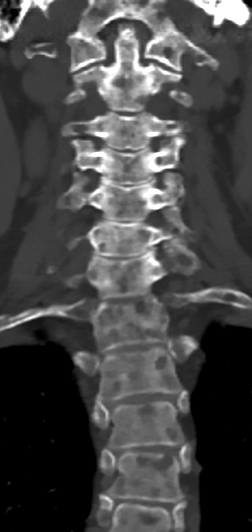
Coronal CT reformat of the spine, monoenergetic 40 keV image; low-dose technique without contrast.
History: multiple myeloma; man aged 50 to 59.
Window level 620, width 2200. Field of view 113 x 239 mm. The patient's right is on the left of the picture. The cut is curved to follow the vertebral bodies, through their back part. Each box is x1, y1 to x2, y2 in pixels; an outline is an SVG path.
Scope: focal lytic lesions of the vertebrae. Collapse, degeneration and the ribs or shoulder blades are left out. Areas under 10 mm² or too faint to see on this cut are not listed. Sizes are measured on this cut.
The image shows C1 to T5.
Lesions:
0.7 x 0.3 cm lytic lesion, at x1=119 y1=278 x2=126 y2=292. Lytic lesion, 0.8 x 0.6 cm, at x1=134 y1=301 x2=148 y2=314. 0.7 x 0.5 cm lytic lesion, in 2 parts (size of the first), x1=156 y1=357 x2=166 y2=369 and x1=162 y1=375 x2=172 y2=383. 0.8 x 0.4 cm lytic lesion, at x1=139 y1=405 x2=155 y2=414. 1.2 x 0.7 cm lytic lesion, at x1=116 y1=476 x2=140 y2=494. 1.6 x 1.0 cm lytic lesion, outline M166 455H169L172 458V463L168 466L164 476L159 470L150 466L139 465L136 461L138 457H145L152 462H156Z. 0.9 x 0.5 cm lytic lesion, at x1=140 y1=514 x2=159 y2=524.
Summary: seven lytic lesions. The largest measures 1.6 x 1.0 cm.